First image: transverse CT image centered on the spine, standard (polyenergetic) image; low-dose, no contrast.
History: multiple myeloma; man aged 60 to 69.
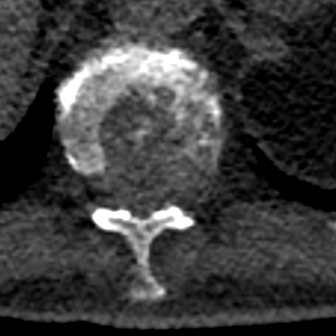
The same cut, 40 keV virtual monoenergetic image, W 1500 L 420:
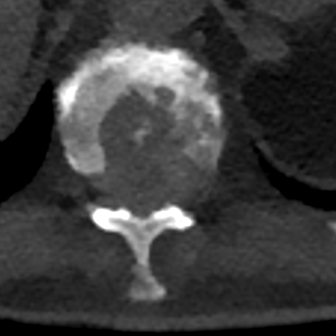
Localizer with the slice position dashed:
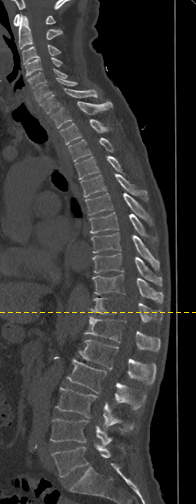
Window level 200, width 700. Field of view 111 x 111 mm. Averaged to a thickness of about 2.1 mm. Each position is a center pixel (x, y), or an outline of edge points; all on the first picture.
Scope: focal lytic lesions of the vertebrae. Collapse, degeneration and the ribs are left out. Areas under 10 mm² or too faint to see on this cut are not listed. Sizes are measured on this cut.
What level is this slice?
This is T11.
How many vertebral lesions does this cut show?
One osteolytic lesion.
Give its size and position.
- Osteolytic lesion, 3.6 x 2.5 cm, seen as 2 separate areas, of which the first was measured, outline (133, 90) (151, 106) (159, 105) (165, 111) (172, 125) (160, 147) (165, 152) (173, 152) (177, 158) (183, 155) (191, 158) (198, 165) (192, 174) (172, 163) (170, 154) (124, 157) (113, 166) (105, 159) (105, 149) (99, 144) (100, 122) (118, 99) and center (164, 94).